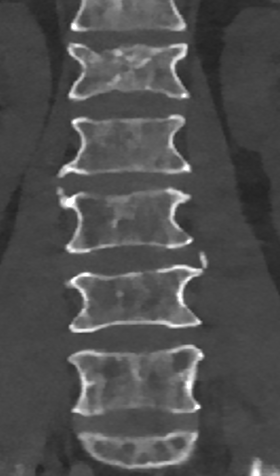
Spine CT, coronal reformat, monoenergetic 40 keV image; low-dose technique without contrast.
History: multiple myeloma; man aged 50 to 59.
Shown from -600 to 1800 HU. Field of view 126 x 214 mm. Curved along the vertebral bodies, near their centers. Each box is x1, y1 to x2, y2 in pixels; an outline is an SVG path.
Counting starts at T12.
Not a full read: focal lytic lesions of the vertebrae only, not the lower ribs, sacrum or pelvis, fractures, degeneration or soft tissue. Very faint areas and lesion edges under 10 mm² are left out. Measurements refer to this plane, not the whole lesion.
Levels shown: T12 to L5.
Recorded lesions:
[{"label": "lytic lesion", "size": "7 by 4 mm", "location": "x1=80 y1=11 x2=89 y2=26"},
{"label": "lytic lesion", "size": "13 by 6 mm", "location": "x1=78 y1=75 x2=104 y2=92"},
{"label": "lytic lesion", "size": "7 by 6 mm", "location": "x1=155 y1=69 x2=169 y2=81"},
{"label": "lytic lesion", "size": "18 by 11 mm", "location": "seen as 3 separate areas, of which the first was measured, outline M93 143L106 148V155H118V157H108L106 160L100 161L98 164L100 168L89 167L88 164L80 165V157H82L85 162L92 157V155L88 153L87 148Z, x1=105 y1=127 x2=133 y2=147 and x1=80 y1=123 x2=93 y2=135"},
{"label": "lytic lesion", "size": "22 by 15 mm", "location": "seen as 2 separate areas, of which the first was measured, x1=80 y1=198 x2=112 y2=246 and outline M151 209L153 214L158 215L155 223L159 224L167 235L164 243L160 239L143 240V237L137 231H131L129 233L130 236H121L122 233L118 221L133 220L136 215L139 217H148Z"},
{"label": "lytic lesion", "size": "19 by 13 mm", "location": "seen as 2 separate areas, of which the first was measured, x1=121 y1=281 x2=161 y2=309 and x1=89 y1=281 x2=117 y2=313"},
{"label": "lytic lesion", "size": "22 by 13 mm", "location": "seen as 2 separate areas, of which the first was measured, outline M108 357H113L116 360L121 361L125 366L126 371L115 377L117 388L112 390L114 396L110 398L107 404H104L103 400L106 398L103 395V390L107 378L95 369L104 364Z and x1=88 y1=389 x2=95 y2=402"},
{"label": "lytic lesion", "size": "16 by 9 mm", "location": "seen as 2 separate areas, of which the first was measured, outline M152 370L155 371V374L159 377V382L163 385L164 401L158 405L144 402L146 400L152 401L153 398L158 395L156 392H152L147 388L146 382Z and x1=171 y1=351 x2=189 y2=371"}]